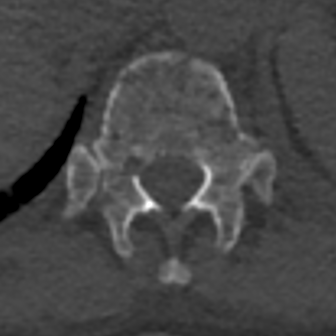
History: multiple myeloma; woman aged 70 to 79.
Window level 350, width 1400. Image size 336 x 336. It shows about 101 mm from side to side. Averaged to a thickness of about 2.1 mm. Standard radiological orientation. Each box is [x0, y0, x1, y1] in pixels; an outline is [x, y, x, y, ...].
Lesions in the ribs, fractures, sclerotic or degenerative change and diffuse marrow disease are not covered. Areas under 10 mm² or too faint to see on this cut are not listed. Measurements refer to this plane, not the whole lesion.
Axial CT slice, enlarged on the vertebra, conventional image; non-contrast, dual-layer spectral CT.
The slice lies in the thoracic spine.
Levels in the slice: T11 and T12.
T12 lies at [94, 52, 255, 256].
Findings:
- Lytic lesion, 1.0 x 0.6 cm, seen as 2 separate areas, of which the first was measured, outline [182, 59, 187, 60, 187, 79, 184, 88, 176, 90, 168, 69] and outline [151, 65, 157, 66, 153, 80, 139, 80, 132, 84, 123, 82, 124, 75, 130, 72, 139, 75, 143, 69]; about 50 HU inside.
- Lytic lesion, 0.6 x 0.4 cm, at [123, 156, 135, 175].
- Lytic lesion, 0.9 x 0.7 cm, outline [158, 91, 170, 101, 177, 102, 178, 113, 152, 111, 152, 103, 160, 99, 156, 96].
- Lytic lesion, 1.0 x 0.6 cm, outline [223, 117, 236, 132, 236, 137, 231, 142, 222, 142, 220, 131, 215, 126, 208, 125, 209, 121].